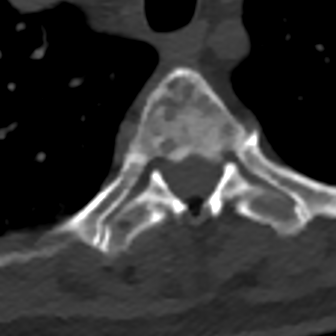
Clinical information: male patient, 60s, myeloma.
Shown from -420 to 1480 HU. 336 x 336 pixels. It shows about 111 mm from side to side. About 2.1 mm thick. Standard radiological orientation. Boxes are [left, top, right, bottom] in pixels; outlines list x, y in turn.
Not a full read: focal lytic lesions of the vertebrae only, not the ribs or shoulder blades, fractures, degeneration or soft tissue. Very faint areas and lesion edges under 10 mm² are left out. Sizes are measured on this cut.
Spine CT, axial close-up, monoenergetic 40 keV image; unenhanced low-dose dual-energy scan.
Region: thoracic spine.
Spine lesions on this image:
Osteolytic lesion, 14 mm, seen as 2 separate areas, of which the first was measured, outline [188, 84, 193, 87, 190, 96, 184, 105, 176, 110, 175, 117, 172, 120, 166, 120, 166, 107, 155, 104, 160, 98, 181, 100, 183, 87] and [192, 98, 211, 114].
Osteolytic lesion, 6 mm, at [162, 139, 175, 153].